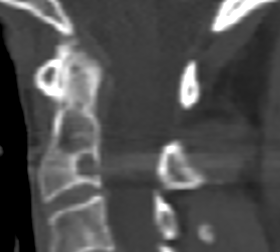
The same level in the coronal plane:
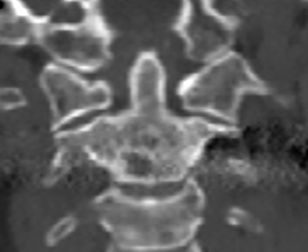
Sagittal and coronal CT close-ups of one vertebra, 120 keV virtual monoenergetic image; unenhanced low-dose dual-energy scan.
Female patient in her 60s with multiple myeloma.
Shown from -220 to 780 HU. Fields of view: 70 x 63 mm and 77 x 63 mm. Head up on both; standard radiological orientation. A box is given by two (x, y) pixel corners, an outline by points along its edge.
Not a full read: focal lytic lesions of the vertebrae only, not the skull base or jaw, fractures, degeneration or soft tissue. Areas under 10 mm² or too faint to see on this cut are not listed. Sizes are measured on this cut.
The pictures show the cervical spine.
The pictures are centered on C2. Neighbors in view: C1 and C3.
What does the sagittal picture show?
Osteolytic lesion, 6 by 4 mm, at (80, 154)-(99, 174).
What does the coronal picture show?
6 by 5 mm osteolytic lesion, outline (132, 155) (146, 158) (150, 170) (144, 175) (132, 173) (127, 161).
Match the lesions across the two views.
The lesion at (80, 154)-(99, 174) (sagittal) is the one at (127, 155)-(150, 175) (coronal): 5 mm front to back, 6 mm side to side, 5 mm tall.